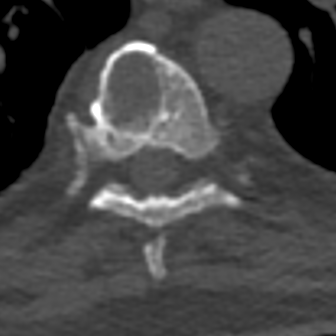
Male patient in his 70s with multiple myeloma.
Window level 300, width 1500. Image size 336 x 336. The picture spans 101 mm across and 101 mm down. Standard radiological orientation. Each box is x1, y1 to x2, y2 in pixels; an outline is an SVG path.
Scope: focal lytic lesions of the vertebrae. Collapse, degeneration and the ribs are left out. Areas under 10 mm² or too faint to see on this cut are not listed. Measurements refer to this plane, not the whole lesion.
Spine CT, axial close-up, standard (polyenergetic) image; unenhanced low-dose dual-energy scan.
Thoracic spine.
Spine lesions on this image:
[{"label": "osteolytic lesion", "size": "23 x 15 mm", "location": "x1=110 y1=54 x2=160 y2=125"}]